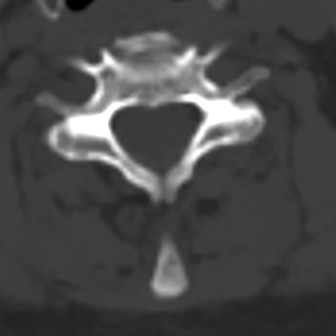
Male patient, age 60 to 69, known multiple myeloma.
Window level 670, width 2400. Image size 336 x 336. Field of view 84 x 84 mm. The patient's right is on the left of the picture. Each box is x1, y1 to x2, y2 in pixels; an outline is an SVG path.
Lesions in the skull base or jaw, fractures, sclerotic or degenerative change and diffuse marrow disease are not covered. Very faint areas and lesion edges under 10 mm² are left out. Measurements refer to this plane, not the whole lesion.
Axial CT slice, enlarged on the vertebra, virtual monoenergetic reconstruction at 40 keV; unenhanced low-dose dual-energy scan.
The slice lies in the cervical spine.
Vertebra: x1=38 y1=44 x2=267 y2=194.
Recorded lesions:
No lytic lesion was outlined on this cut.